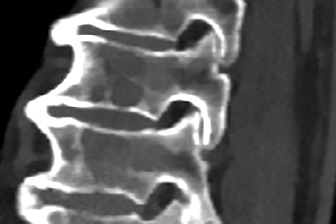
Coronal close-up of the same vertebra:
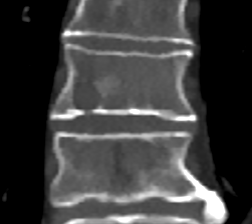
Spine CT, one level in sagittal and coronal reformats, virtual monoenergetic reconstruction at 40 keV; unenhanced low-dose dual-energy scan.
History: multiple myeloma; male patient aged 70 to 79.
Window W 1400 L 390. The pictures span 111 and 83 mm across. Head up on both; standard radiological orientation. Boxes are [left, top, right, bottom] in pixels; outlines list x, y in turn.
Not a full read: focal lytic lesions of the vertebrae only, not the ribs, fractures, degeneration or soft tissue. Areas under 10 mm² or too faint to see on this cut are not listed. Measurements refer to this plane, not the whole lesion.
The pictures show the thoracic spine.
Centered on T10. Also in view: T9, T11 and T12.
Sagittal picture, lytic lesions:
11 mm osteolytic lesion, at [110, 77, 140, 105].
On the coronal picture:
- 11 mm osteolytic lesion, at [73, 81, 100, 109].
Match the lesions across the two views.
The lesion at [110, 77, 140, 105] (sagittal) is the one at [73, 81, 100, 109] (coronal): 10 mm front to back, 9 mm side to side, 9 mm tall.